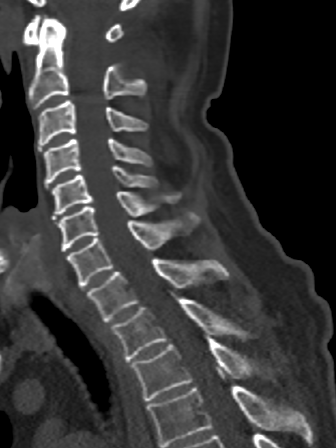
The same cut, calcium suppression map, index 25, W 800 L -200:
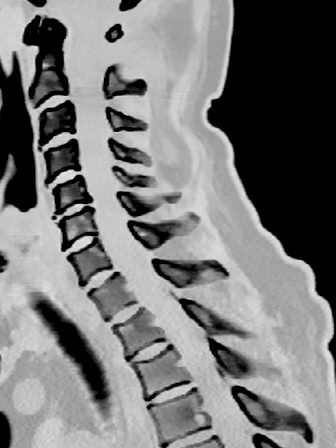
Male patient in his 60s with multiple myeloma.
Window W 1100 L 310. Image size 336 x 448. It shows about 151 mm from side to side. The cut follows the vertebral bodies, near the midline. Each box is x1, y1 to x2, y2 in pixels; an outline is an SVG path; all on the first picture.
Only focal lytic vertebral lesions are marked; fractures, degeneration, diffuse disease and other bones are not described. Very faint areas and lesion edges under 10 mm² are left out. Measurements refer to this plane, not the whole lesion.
First image: spine CT, sagittal reformat, conventional reconstruction; non-contrast, dual-layer spectral CT.
Vertebrae in view: C1 to T5.
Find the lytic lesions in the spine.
- 6 by 3 mm osteolytic lesion, at x1=128 y1=335 x2=134 y2=347.
- 12 by 6 mm osteolytic lesion, at x1=192 y1=400 x2=204 y2=424.